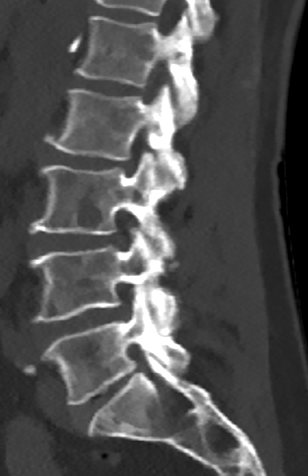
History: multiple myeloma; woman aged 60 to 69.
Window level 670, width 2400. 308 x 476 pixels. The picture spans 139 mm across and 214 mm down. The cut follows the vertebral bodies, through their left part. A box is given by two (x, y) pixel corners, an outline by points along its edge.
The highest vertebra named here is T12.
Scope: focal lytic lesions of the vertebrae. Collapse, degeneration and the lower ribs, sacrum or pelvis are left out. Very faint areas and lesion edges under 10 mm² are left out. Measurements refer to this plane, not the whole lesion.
Sagittal CT reformat of the spine, 40 keV virtual monoenergetic image; unenhanced low-dose dual-energy scan.
The image shows T12 to L5.
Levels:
T12: (95, 0)-(215, 39); L1: (77, 16)-(198, 119); L2: (45, 86)-(185, 187); L3: (30, 152)-(174, 255); L4: (30, 227)-(176, 335); L5: (43, 287)-(189, 403)
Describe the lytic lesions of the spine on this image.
Osteolytic lesion, 10 by 6 mm, at (56, 171)-(74, 186). Osteolytic lesion, 18 by 11 mm, at (77, 187)-(100, 227). Osteolytic lesion, 6 by 3 mm, at (49, 304)-(56, 315). 7 by 4 mm osteolytic lesion, at (78, 279)-(92, 287). 11 by 8 mm osteolytic lesion, at (80, 343)-(98, 366).
Total: five osteolytic lesions. Largest: 18 by 11 mm.